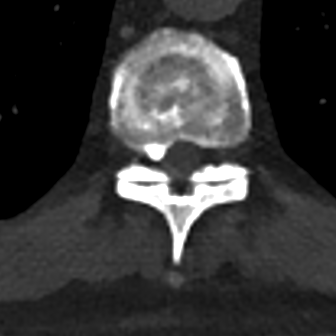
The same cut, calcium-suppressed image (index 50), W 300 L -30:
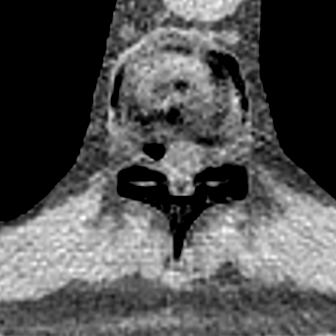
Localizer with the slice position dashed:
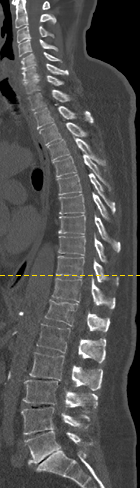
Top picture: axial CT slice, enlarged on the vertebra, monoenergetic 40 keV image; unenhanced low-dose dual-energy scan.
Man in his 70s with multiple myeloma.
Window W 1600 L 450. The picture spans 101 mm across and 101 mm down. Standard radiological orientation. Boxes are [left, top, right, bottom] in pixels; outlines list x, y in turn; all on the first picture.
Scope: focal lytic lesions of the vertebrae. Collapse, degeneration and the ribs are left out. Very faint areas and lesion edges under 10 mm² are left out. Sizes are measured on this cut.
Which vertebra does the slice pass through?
The slice cuts parts of T10 and T11.
The vertebra's cross-section is at [108, 41, 247, 261].
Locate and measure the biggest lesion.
No lytic lesion was outlined on this cut.